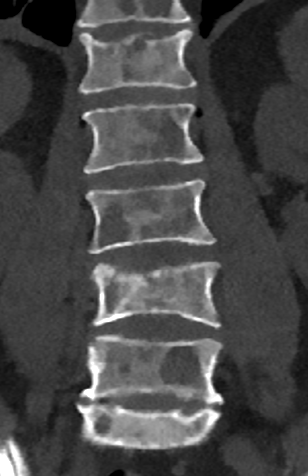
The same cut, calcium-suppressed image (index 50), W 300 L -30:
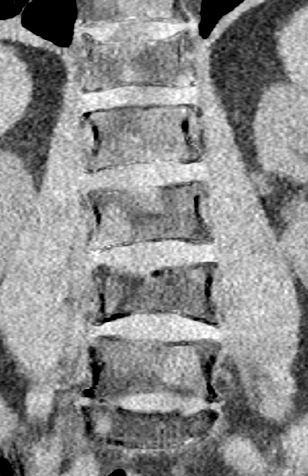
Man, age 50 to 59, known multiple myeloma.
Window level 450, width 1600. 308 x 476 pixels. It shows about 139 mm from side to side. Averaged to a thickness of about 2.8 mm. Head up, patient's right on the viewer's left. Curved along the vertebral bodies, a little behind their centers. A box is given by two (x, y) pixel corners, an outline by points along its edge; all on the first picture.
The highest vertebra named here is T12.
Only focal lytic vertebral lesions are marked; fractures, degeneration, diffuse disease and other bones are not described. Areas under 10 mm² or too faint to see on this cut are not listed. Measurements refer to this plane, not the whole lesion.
Top picture: spine CT, coronal reformat, virtual monoenergetic reconstruction at 40 keV; low-dose technique without contrast.
Vertebrae in view: T12 to L5.
Vertebrae:
T12: (77, 0)-(189, 26); L1: (79, 30)-(195, 92); L2: (83, 104)-(203, 173); L3: (86, 179)-(214, 254); L4: (92, 262)-(220, 326); L5: (81, 336)-(222, 403)
Lesions:
Partly shown osteolytic lesion, at (118, 0)-(136, 15).
Partly shown osteolytic lesion, at (139, 0)-(172, 17).
10 x 5 mm osteolytic lesion, in 2 parts (size of the first), (127, 43)-(146, 56) and (122, 69)-(134, 81).
8 x 4 mm osteolytic lesion, at (135, 144)-(144, 160).
24 x 11 mm osteolytic lesion, in 2 parts (size of the first), (159, 108)-(183, 159) and (178, 109)-(185, 120).
21 x 15 mm osteolytic lesion, at (98, 203)-(130, 246).
20 x 11 mm osteolytic lesion, at (172, 191)-(195, 233).
15 x 6 mm osteolytic lesion, at (106, 279)-(119, 312).
7 x 5 mm osteolytic lesion, at (155, 295)-(167, 309).
6 x 4 mm osteolytic lesion, at (119, 364)-(129, 372).
6 x 4 mm osteolytic lesion, at (139, 352)-(150, 361).
21 x 18 mm osteolytic lesion, outline (174, 346) (191, 346) (193, 348) (199, 363) (199, 381) (198, 377) (195, 376) (192, 381) (182, 387) (176, 384) (164, 383) (159, 371) (167, 361) (164, 359) (166, 353).